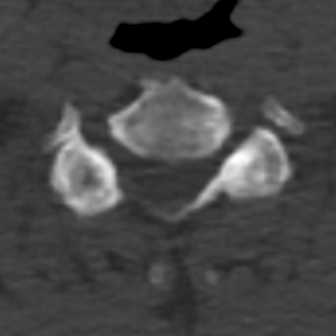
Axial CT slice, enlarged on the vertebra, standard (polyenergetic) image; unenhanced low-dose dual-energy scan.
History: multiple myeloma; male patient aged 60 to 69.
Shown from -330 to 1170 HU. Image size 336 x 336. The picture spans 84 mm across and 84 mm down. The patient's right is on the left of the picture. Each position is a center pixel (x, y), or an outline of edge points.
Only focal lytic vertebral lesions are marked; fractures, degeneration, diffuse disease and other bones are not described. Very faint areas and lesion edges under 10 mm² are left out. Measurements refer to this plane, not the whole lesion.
Cervical spine.
Lesions:
No lytic lesion is recorded on this cut.